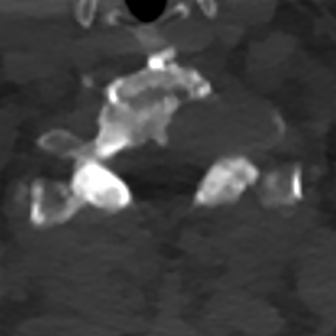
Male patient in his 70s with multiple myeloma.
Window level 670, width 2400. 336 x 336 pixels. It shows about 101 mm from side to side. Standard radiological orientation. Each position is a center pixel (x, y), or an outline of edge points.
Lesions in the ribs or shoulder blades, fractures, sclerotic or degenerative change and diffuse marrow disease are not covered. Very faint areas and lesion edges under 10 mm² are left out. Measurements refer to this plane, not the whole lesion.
Axial CT of the spine, zoomed in, monoenergetic 40 keV image; non-contrast, dual-layer spectral CT.
Region: cervical and thoracic spine.
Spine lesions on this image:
18 x 13 mm osteolytic lesion, at center (192, 117).
Summary: one osteolytic lesion.